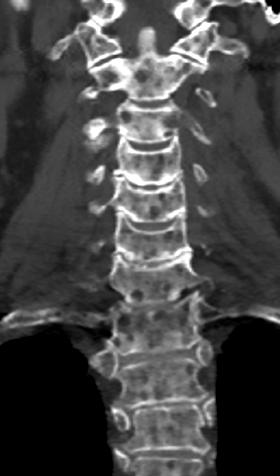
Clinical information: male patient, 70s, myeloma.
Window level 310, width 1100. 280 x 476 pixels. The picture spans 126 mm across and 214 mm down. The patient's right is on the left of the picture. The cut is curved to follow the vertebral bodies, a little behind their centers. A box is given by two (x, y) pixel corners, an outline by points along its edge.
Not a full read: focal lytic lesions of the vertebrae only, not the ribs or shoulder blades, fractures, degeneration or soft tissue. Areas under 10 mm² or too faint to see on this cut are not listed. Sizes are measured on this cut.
Spine CT, coronal reformat, standard (polyenergetic) image; unenhanced low-dose dual-energy scan.
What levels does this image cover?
Vertebrae in view: C1 to T4.
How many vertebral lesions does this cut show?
Eleven focal osteolytic lesions.
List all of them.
Focal osteolytic lesion, 6 x 5 mm, at (103, 71)-(115, 84).
Focal osteolytic lesion, 6 x 5 mm, at (135, 71)-(147, 82).
Focal osteolytic lesion, 5 x 4 mm, at (122, 112)-(130, 120).
Focal osteolytic lesion, 8 x 4 mm, at (164, 117)-(180, 126).
Focal osteolytic lesion, 10 x 4 mm, at (153, 154)-(164, 174).
Focal osteolytic lesion, 5 x 4 mm, at (150, 208)-(158, 218).
Focal osteolytic lesion, 5 x 4 mm, at (133, 290)-(142, 300).
Focal osteolytic lesion, 12 x 6 mm, at (118, 314)-(132, 339).
Focal osteolytic lesion, 10 x 4 mm, seen as 2 separate areas, of which the first was measured, (179, 305)-(188, 325) and (155, 311)-(169, 319).
Focal osteolytic lesion, 5 x 3 mm, at (141, 370)-(147, 381).
Focal osteolytic lesion, 6 x 4 mm, at (155, 387)-(163, 398).